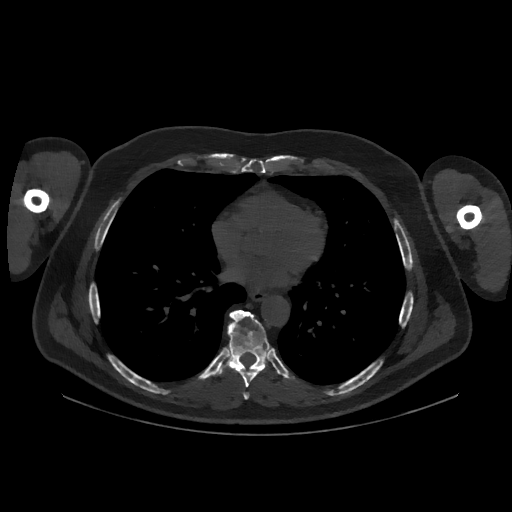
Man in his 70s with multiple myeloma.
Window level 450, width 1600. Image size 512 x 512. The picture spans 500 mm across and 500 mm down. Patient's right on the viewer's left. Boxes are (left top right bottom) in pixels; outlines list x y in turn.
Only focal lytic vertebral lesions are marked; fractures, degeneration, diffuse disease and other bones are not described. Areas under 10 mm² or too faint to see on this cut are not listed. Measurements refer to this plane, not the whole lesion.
CT, axial slice, full field of view, monoenergetic 40 keV image; low-dose, no contrast.
Thoracic spine.
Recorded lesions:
- Focal osteolytic lesion, 21 by 12 mm, at (238 317 258 330).
- Focal osteolytic lesion, 8 by 4 mm, at (240 330 246 335).
- Focal osteolytic lesion, 8 by 4 mm, at (263 343 266 350).